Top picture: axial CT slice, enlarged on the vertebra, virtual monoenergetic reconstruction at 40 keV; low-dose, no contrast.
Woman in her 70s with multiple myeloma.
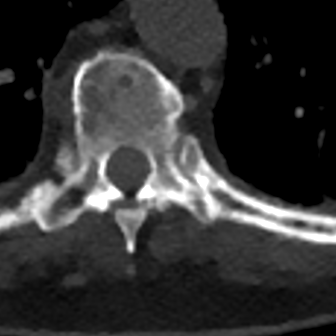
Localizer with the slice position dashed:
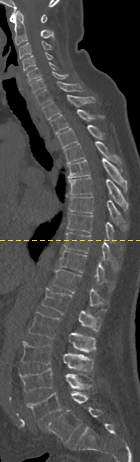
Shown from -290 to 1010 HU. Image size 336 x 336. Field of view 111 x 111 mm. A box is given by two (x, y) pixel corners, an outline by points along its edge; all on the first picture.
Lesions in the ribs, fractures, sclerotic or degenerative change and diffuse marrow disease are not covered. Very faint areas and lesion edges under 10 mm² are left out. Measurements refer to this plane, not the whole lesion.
Levels in the slice: T8 and T9.
Findings:
24 x 14 mm lytic lesion, in 2 parts (size of the first), outline (126, 74) (132, 79) (131, 85) (127, 88) (119, 88) (113, 99) (106, 96) (106, 105) (111, 113) (111, 119) (108, 120) (99, 114) (94, 133) (90, 134) (83, 127) (83, 114) (86, 110) (83, 104) (83, 87) (96, 86) (100, 92) (105, 94) (109, 84) (117, 82) and (83, 60)-(108, 82).
Summary: one lytic lesion.